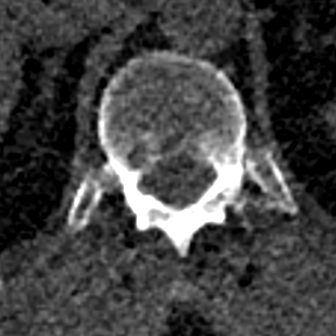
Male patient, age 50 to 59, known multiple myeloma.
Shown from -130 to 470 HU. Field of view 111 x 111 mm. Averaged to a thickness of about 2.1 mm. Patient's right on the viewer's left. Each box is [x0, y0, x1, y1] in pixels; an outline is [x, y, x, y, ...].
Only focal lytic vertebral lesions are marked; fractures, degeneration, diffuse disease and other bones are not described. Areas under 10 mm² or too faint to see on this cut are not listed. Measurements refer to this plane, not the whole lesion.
Axial CT of the spine, zoomed in, conventional image; unenhanced low-dose dual-energy scan.
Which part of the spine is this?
The slice lies in the thoracic spine.
Vertebra: [98, 53, 248, 255].
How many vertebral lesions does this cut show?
One lytic lesion.
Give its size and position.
- 9 x 6 mm lytic lesion, at [128, 142, 145, 167].